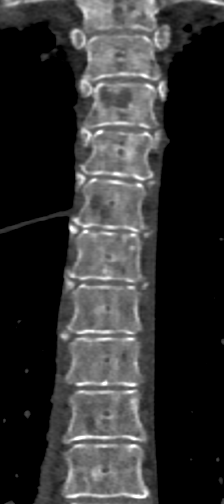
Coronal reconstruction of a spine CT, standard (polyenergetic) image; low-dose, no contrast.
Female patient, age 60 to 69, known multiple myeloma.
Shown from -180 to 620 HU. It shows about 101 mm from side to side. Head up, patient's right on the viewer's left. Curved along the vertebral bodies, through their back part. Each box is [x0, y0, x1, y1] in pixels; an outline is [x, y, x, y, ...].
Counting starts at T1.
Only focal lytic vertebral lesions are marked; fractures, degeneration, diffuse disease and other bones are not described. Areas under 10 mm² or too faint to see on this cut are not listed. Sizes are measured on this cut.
Levels shown: T1 to T10.
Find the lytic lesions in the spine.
14 mm osteolytic lesion, at [101, 89, 130, 106]. Osteolytic lesion, 12 mm, at [90, 195, 108, 218]. Osteolytic lesion, 7 mm, at [83, 417, 95, 430].
Total: three osteolytic lesions. Largest: 14 mm.